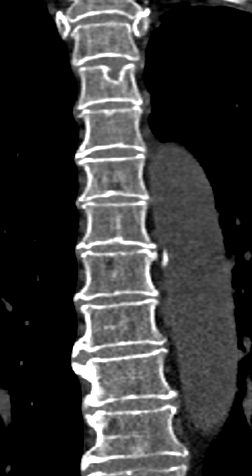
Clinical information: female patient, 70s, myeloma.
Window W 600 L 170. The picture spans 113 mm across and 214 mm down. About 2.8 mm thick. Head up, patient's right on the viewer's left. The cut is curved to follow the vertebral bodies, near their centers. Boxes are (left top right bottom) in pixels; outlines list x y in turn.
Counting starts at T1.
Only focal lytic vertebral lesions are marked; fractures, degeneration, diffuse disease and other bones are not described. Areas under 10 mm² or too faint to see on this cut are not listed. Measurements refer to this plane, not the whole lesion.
Coronal reconstruction of a spine CT, standard (polyenergetic) image; unenhanced low-dose dual-energy scan.
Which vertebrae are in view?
Vertebrae in view: T1 to T11.
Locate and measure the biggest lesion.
9 mm lytic lesion, at (104 419 119 434).
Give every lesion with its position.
5 mm lytic lesion, at (79 45 86 55).
6 mm lytic lesion, at (126 76 132 88).
5 mm lytic lesion, at (112 183 121 189).
9 mm lytic lesion, at (104 419 119 434).